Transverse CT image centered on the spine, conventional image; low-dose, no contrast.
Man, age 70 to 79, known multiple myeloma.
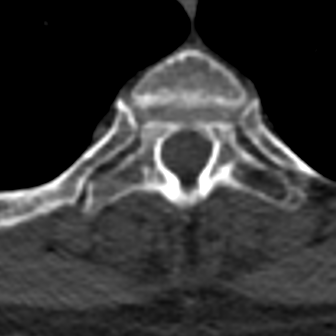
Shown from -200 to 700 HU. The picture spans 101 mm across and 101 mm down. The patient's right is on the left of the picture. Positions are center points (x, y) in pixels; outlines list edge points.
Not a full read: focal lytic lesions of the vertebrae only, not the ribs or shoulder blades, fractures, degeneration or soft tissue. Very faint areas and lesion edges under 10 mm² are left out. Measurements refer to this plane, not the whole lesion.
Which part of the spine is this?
Region: thoracic spine.
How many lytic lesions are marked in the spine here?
No focal lytic lesion is marked on this image.